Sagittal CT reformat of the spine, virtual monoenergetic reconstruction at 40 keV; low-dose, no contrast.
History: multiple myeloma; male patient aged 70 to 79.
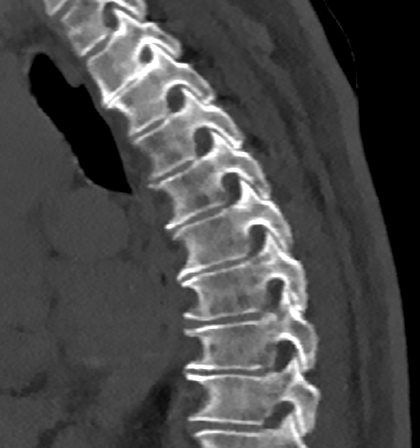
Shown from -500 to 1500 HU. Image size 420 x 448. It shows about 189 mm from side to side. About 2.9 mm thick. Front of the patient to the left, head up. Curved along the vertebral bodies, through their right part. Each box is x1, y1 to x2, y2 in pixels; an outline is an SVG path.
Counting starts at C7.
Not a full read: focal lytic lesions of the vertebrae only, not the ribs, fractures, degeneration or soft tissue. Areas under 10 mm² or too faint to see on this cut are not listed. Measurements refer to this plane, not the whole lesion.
The image shows C7 to T10.
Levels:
C7: x1=43 y1=0 x2=66 y2=15
T1: x1=60 y1=0 x2=146 y2=56
T2: x1=86 y1=10 x2=181 y2=103
T3: x1=108 y1=44 x2=215 y2=134
T4: x1=134 y1=89 x2=244 y2=178
T5: x1=150 y1=133 x2=270 y2=227
T6: x1=173 y1=182 x2=293 y2=278
T7: x1=182 y1=233 x2=307 y2=319
T8: x1=186 y1=291 x2=315 y2=370
T9: x1=186 y1=358 x2=320 y2=434
T10: x1=195 y1=415 x2=307 y2=447
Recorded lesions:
7 by 7 mm osteolytic lesion, at x1=148 y1=134 x2=163 y2=148.
7 by 6 mm osteolytic lesion, at x1=195 y1=195 x2=209 y2=207.
5 by 4 mm osteolytic lesion, at x1=238 y1=295 x2=247 y2=304.
5 by 3 mm osteolytic lesion, at x1=265 y1=344 x2=274 y2=351.